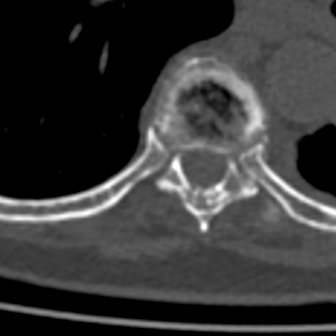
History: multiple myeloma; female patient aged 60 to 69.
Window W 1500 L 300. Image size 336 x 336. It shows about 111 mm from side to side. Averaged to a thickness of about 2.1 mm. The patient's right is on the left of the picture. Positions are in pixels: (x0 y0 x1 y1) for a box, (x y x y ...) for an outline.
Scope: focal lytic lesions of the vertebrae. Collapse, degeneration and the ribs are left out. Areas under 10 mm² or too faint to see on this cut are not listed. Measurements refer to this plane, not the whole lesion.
Transverse CT image centered on the spine, conventional image; low-dose technique without contrast.
The slice lies in the thoracic spine.
Levels in the slice: T7 and T8.
Vertebra: (154 55 264 231).
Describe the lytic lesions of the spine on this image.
No lytic lesion was outlined on this cut.